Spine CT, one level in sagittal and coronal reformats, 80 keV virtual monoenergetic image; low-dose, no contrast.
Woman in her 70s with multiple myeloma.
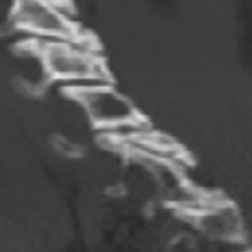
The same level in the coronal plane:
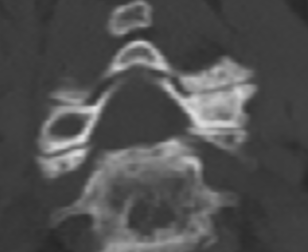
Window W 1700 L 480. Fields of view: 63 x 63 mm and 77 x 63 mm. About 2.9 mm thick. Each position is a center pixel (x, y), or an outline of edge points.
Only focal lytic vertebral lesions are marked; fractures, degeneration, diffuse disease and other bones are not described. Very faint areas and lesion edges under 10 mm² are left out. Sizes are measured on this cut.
Region: cervical and thoracic spine.
The pictures are centered on C5. Neighbors in view: C3, C4, C6, C7 and T1.
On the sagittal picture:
6 x 4 mm focal lytic lesion, at center (112, 106).
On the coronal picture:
5 x 4 mm focal lytic lesion, at center (68, 125).
12 x 9 mm focal lytic lesion, in 2 parts (size of the first), center (151, 218) and outline (118, 183) (136, 184) (120, 206) (113, 210) (109, 207) (109, 196).
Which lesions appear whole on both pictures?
The lesion at center (112, 106) (sagittal) is the one at center (68, 125) (coronal).